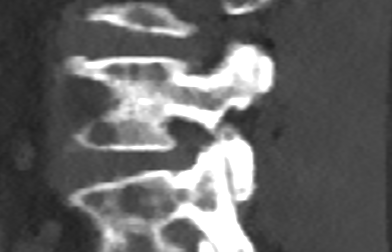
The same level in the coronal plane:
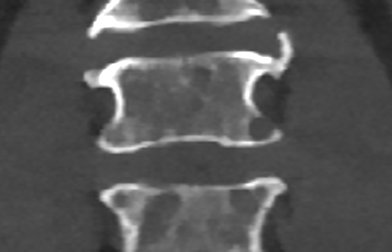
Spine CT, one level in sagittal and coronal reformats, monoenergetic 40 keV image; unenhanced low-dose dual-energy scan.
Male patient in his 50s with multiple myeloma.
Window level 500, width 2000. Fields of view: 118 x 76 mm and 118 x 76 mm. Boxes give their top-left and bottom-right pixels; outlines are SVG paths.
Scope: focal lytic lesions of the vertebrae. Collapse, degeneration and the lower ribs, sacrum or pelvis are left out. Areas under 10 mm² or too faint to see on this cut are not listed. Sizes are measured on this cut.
Lumbar spine.
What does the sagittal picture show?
8 x 4 mm focal osteolytic lesion, at x1=130 y1=12 x2=156 y2=25. Focal osteolytic lesion, 8 x 7 mm, at x1=90 y1=122 x2=115 y2=145. Focal osteolytic lesion, 7 x 5 mm, seen as 2 separate areas, of which the first was measured, x1=147 y1=63 x2=166 y2=85 and x1=107 y1=65 x2=122 y2=73. 12 x 9 mm focal osteolytic lesion, seen as 3 separate areas, of which the first was measured, x1=120 y1=184 x2=152 y2=217, x1=126 y1=233 x2=153 y2=251 and x1=85 y1=192 x2=103 y2=209.
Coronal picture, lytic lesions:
Partly visible focal osteolytic lesion, at x1=141 y1=0 x2=219 y2=20. Focal osteolytic lesion, 25 x 16 mm, outline M140 75L158 76L157 80L149 82L152 87L164 83L172 86L171 90L151 91L152 105H158L164 99L195 97L200 98L203 104L195 114L184 117L180 123L166 125L160 128L161 132H154L159 128L152 121L140 120L124 111L125 92L122 84L137 81L136 76Z. 5 x 4 mm focal osteolytic lesion, at x1=194 y1=68 x2=210 y2=82. Focal osteolytic lesion, 8 x 7 mm, at x1=249 y1=117 x2=274 y2=140. Focal osteolytic lesion, partly visible, seen as 2 separate areas, x1=136 y1=190 x2=178 y2=251 and x1=116 y1=194 x2=127 y2=206. Focal osteolytic lesion, 19 x 10 mm, outline M256 188H263L264 195L259 201L254 220L242 227L247 240L246 246L228 242L227 238L239 226L236 210L230 203V191H253Z.
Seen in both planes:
The lesion at x1=90 y1=122 x2=115 y2=145 (sagittal) is the one at x1=249 y1=117 x2=274 y2=140 (coronal): 8 mm front to back, 8 mm side to side, 7 mm tall.